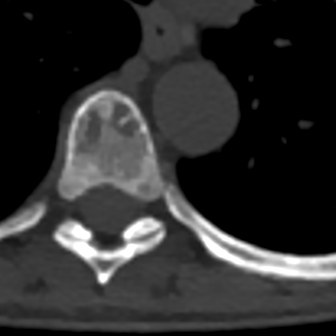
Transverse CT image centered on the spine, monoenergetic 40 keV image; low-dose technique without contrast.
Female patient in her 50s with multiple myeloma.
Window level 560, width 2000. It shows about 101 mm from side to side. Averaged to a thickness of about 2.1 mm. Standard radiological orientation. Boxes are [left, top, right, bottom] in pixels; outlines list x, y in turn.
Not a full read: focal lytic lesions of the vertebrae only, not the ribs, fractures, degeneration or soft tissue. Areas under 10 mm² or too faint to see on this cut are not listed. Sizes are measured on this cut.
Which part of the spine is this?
The slice lies in the thoracic spine.
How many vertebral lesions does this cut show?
Two osteolytic lesions.
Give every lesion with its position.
- 1.0 x 0.5 cm osteolytic lesion, at [85, 111, 100, 142].
- 1.1 x 0.7 cm osteolytic lesion, at [111, 104, 136, 136].